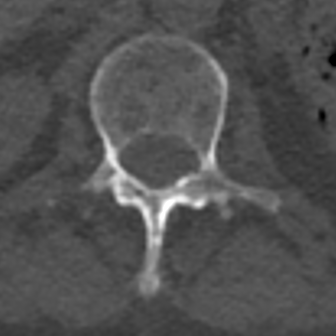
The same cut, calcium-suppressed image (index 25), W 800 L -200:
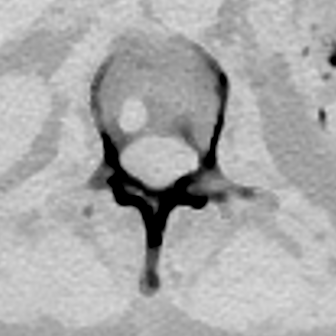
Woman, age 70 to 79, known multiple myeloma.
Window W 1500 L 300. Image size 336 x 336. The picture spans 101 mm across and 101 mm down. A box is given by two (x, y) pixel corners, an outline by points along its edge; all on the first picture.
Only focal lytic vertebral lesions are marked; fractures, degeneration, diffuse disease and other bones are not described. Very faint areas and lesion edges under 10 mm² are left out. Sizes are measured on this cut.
Top picture: axial CT slice, enlarged on the vertebra, standard (polyenergetic) image; non-contrast, dual-layer spectral CT.
Region: lumbar spine.
This is L1.
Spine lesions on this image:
- Lytic lesion, 11 mm, at (120, 94)-(148, 130); about 40 HU inside.